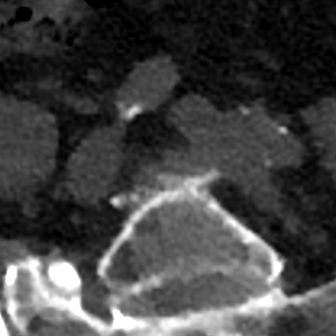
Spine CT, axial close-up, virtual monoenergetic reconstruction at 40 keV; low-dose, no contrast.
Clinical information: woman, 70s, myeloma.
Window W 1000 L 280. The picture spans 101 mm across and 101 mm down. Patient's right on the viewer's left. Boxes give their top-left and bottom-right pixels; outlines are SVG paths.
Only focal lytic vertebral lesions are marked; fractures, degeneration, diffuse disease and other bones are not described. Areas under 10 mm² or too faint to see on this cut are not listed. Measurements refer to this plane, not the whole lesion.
Lumbar spine.
This is L5.
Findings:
Lytic lesion, 10 mm, outline M125 246L131 250L130 258L140 269L137 277L117 276L113 258Z.